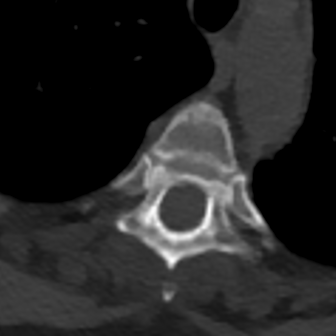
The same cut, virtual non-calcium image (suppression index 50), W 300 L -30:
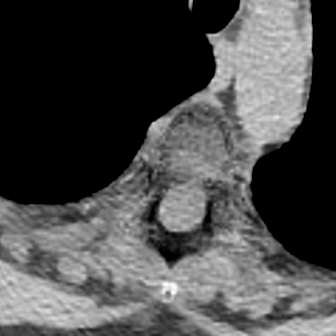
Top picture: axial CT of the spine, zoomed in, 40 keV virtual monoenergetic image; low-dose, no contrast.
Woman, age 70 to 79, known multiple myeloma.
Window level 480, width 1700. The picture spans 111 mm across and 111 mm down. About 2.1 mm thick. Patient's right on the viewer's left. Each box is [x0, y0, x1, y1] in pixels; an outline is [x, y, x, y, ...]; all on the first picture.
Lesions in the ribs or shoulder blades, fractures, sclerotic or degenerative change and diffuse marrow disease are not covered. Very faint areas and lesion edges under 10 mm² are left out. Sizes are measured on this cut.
Region: thoracic spine.
Lesions:
No lytic lesion is recorded on this cut.